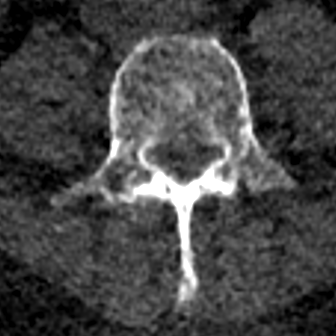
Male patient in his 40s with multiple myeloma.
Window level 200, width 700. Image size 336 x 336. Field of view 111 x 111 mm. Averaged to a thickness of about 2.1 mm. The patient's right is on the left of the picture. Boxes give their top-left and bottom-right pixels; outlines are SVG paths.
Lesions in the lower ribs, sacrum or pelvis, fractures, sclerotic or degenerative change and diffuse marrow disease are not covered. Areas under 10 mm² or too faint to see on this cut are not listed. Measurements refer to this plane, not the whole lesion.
Transverse CT image centered on the spine, standard (polyenergetic) image; low-dose, no contrast.
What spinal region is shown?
Region: lumbar spine.
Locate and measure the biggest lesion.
Focal osteolytic lesion, 30 x 9 mm, outline M211 56L220 63L229 64L233 68V79L239 91V100L236 104L239 127L236 131L235 145H232L231 139L226 136L224 128L217 124V112L225 109V96L231 91V80H223L211 71Z.
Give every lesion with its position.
Focal osteolytic lesion, 7 x 4 mm, at x1=107 y1=171 x2=121 y2=190.
Focal osteolytic lesion, 30 x 9 mm, outline M211 56L220 63L229 64L233 68V79L239 91V100L236 104L239 127L236 131L235 145H232L231 139L226 136L224 128L217 124V112L225 109V96L231 91V80H223L211 71Z.